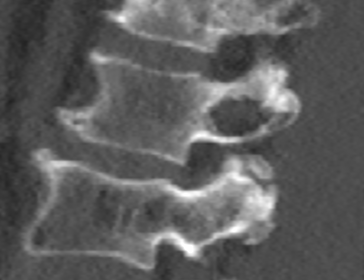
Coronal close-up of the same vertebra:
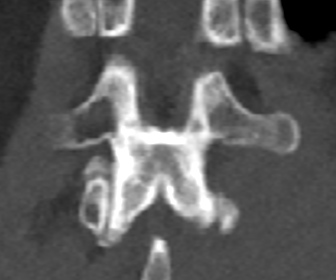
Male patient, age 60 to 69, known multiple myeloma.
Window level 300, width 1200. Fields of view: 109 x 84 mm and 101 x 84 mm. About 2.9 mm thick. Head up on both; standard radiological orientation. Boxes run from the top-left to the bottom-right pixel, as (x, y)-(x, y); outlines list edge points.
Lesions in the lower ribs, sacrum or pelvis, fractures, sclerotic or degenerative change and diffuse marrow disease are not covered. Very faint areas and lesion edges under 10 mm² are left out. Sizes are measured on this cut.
Spine CT, one level in sagittal and coronal reformats, virtual monoenergetic reconstruction at 80 keV; non-contrast, dual-layer spectral CT.
The pictures show the thoracic and lumbar spine.
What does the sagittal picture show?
18 x 11 mm focal osteolytic lesion, at (210, 99)-(271, 135). Focal osteolytic lesion, 11 x 6 mm, in 2 parts (size of the first), (93, 191)-(114, 228) and (146, 203)-(163, 220).
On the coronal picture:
Focal osteolytic lesion, 15 x 9 mm, at (76, 99)-(114, 140).
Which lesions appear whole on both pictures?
The lesion at (210, 99)-(271, 135) (sagittal) is the one at (76, 99)-(114, 140) (coronal): 18 mm front to back, 12 mm side to side, 12 mm tall.